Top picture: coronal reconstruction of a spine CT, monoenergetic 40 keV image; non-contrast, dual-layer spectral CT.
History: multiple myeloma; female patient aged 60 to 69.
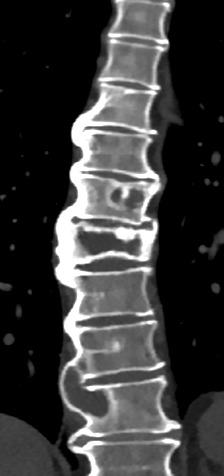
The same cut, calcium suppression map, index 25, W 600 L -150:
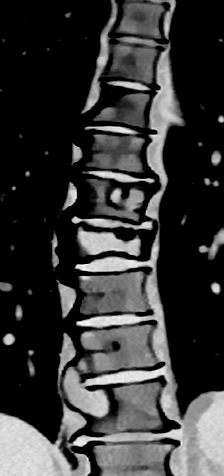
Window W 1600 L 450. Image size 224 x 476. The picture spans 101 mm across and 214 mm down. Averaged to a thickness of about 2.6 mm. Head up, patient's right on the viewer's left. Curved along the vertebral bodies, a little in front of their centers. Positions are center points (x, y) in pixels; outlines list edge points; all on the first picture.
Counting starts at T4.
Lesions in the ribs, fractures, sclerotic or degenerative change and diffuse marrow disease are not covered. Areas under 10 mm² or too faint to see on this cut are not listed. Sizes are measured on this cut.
The image shows T4 to L1.
Lesions:
Focal osteolytic lesion, 1.0 x 0.7 cm, seen as 2 separate areas, of which the first was measured, center (134, 199) and center (115, 196). Focal osteolytic lesion, 2.8 x 1.0 cm, outline (80, 231) (86, 233) (109, 234) (124, 242) (138, 239) (139, 243) (134, 254) (115, 249) (90, 254) (79, 242). Focal osteolytic lesion, 2.7 x 1.3 cm, outline (68, 368) (73, 368) (76, 371) (78, 376) (77, 381) (82, 389) (101, 391) (104, 394) (108, 405) (107, 412) (103, 416) (95, 416) (70, 402) (64, 384).
Total: three focal osteolytic lesions.